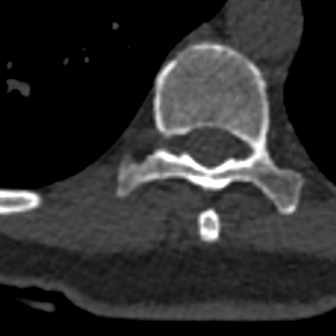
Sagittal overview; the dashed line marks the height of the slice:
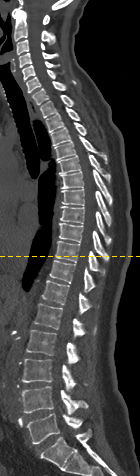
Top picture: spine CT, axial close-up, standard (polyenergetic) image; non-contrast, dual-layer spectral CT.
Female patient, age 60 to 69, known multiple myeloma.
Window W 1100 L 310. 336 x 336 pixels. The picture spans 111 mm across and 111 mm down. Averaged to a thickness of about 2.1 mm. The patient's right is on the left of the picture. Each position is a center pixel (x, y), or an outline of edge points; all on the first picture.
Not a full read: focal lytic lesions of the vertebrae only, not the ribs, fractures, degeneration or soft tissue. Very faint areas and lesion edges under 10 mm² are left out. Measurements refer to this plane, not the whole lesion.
The slice cuts parts of T9 and T10.
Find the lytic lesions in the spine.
No focal lytic lesion is marked on this image.